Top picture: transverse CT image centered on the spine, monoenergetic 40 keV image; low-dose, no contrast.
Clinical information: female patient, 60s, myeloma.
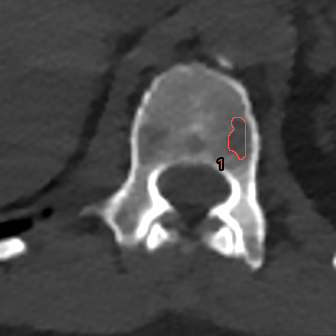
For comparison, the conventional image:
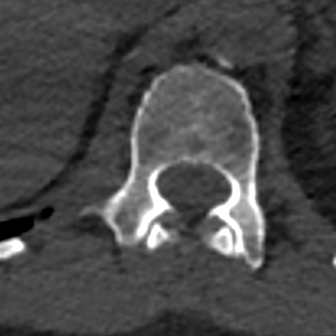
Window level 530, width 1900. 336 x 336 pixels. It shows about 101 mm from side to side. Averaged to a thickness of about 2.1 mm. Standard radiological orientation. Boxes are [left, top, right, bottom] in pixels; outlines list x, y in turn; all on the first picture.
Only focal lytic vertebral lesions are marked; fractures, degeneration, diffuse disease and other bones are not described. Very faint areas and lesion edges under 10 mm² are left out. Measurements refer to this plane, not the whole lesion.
Region: thoracic and lumbar spine.
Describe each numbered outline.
1. Lytic lesion, 12 x 5 mm, outline [234, 118, 240, 118, 244, 122, 244, 155, 241, 158, 229, 147, 229, 136, 234, 130].